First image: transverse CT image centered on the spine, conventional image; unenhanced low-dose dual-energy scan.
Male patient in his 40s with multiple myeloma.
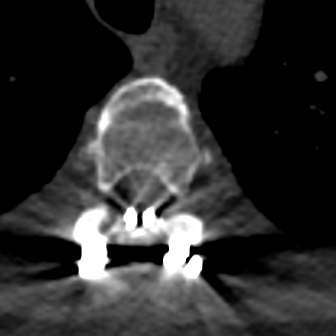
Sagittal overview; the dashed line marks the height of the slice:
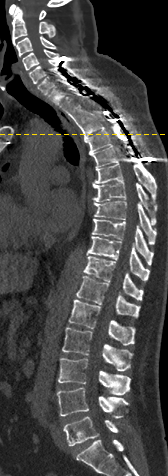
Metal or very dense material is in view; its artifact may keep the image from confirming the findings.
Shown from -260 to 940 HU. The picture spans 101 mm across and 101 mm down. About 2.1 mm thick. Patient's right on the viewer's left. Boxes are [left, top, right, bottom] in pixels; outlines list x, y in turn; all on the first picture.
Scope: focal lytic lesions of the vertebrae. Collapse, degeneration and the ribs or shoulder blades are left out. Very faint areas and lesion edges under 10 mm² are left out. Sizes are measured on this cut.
The slice cuts parts of T3 and T4.
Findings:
No lytic lesion is recorded on this cut.